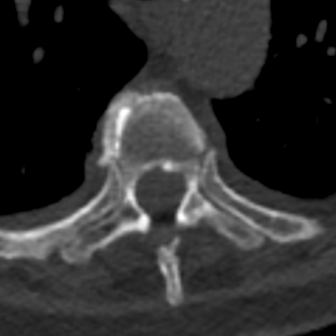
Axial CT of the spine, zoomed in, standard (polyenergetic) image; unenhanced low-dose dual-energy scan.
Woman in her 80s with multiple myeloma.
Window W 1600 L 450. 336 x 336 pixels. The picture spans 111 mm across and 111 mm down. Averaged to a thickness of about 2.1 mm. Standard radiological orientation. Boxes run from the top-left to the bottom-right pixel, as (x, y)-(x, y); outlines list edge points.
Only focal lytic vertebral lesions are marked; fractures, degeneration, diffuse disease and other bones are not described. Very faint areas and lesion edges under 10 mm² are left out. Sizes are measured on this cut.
Region: thoracic spine.
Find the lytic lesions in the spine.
No lytic lesion was outlined on this cut.